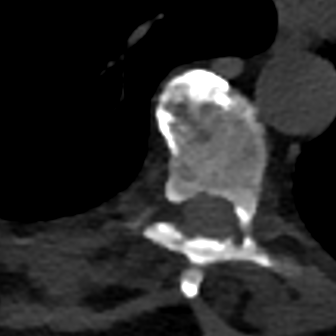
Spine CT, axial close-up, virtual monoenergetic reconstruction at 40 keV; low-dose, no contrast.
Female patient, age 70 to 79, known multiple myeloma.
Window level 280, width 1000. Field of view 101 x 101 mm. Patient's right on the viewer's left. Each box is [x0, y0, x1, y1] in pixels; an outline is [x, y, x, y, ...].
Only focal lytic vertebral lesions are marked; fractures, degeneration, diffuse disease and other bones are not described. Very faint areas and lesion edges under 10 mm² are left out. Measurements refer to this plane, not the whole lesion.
Region: thoracic spine.
Vertebra: [144, 70, 295, 272].
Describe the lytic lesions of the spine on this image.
| Finding | Size | Location |
|---|---|---|
| osteolytic lesion | 8 x 3 mm | [175, 101, 186, 125] |